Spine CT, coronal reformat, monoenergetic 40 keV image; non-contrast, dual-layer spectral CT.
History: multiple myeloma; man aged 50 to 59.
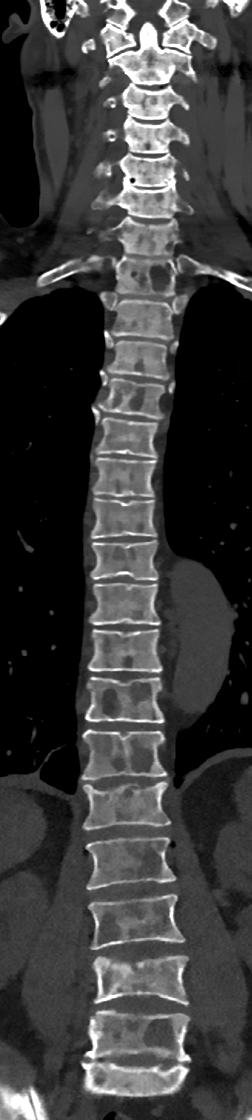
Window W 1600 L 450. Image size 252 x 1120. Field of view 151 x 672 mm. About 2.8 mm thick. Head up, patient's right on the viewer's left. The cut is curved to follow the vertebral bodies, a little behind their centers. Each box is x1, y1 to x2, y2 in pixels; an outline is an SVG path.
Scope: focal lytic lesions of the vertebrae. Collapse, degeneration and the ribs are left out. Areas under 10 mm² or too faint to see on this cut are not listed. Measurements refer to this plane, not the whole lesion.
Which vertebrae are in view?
The image shows C1 to L5.
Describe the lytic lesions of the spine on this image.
- Focal osteolytic lesion, 6 x 4 mm, at x1=156 y1=193 x2=162 y2=200.
- Focal osteolytic lesion, 8 x 4 mm, at x1=108 y1=229 x2=119 y2=236.
- Focal osteolytic lesion, 18 x 13 mm, at x1=149 y1=263 x2=170 y2=290.
- Focal osteolytic lesion, 6 x 5 mm, at x1=134 y1=362 x2=143 y2=370.
- Focal osteolytic lesion, 16 x 9 mm, seen as 2 separate areas, of which the first was measured, x1=129 y1=387 x2=144 y2=410 and x1=111 y1=382 x2=127 y2=407.
- Focal osteolytic lesion, 6 x 3 mm, at x1=137 y1=524 x2=142 y2=532.
- Focal osteolytic lesion, 5 x 3 mm, at x1=136 y1=611 x2=141 y2=618.
- Focal osteolytic lesion, 8 x 6 mm, at x1=123 y1=656 x2=133 y2=668.
- Focal osteolytic lesion, 18 x 12 mm, at x1=99 y1=688 x2=121 y2=717.
- Focal osteolytic lesion, 16 x 14 mm, at x1=128 y1=681 x2=151 y2=705.
- Focal osteolytic lesion, 8 x 5 mm, at x1=129 y1=710 x2=139 y2=718.
- Focal osteolytic lesion, 9 x 8 mm, at x1=111 y1=757 x2=125 y2=771.
- Focal osteolytic lesion, 23 x 15 mm, at x1=129 y1=737 x2=153 y2=772.
- Focal osteolytic lesion, 7 x 5 mm, seen as 2 separate areas, of which the first was measured, x1=116 y1=812 x2=124 y2=821 and x1=125 y1=792 x2=133 y2=796.
- Focal osteolytic lesion, 8 x 6 mm, at x1=124 y1=868 x2=134 y2=879.
- Focal osteolytic lesion, 24 x 12 mm, at x1=143 y1=841 x2=162 y2=877.
- Focal osteolytic lesion, 22 x 14 mm, at x1=97 y1=912 x2=121 y2=945.
- Focal osteolytic lesion, 19 x 9 mm, at x1=153 y1=903 x2=168 y2=933.
- Focal osteolytic lesion, 14 x 5 mm, at x1=103 y1=971 x2=111 y2=994.
- Focal osteolytic lesion, 11 x 6 mm, at x1=132 y1=981 x2=148 y2=991.
- Focal osteolytic lesion, 6 x 5 mm, at x1=112 y1=1030 x2=120 y2=1038.
- Focal osteolytic lesion, 8 x 5 mm, at x1=126 y1=1022 x2=139 y2=1030.
- Focal osteolytic lesion, 21 x 18 mm, outline M166 1018L170 1020L169 1024L171 1025L173 1031V1048L171 1046H147L142 1038L145 1035L148 1025L154 1019Z.